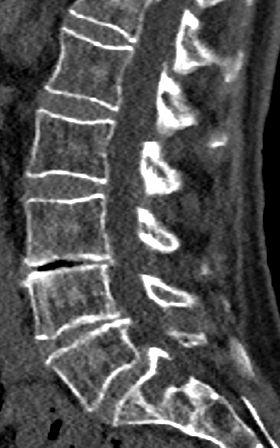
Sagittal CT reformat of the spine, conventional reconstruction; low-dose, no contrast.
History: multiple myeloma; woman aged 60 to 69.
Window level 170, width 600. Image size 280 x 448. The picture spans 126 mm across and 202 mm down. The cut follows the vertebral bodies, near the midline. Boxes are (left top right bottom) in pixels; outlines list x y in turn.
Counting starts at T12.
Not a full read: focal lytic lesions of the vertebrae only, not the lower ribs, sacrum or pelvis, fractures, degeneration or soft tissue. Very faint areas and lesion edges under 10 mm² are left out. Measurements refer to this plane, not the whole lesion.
Vertebrae in view: T12 to L5.
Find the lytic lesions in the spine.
Osteolytic lesion, 4 x 3 mm, at (44 162 52 169). 8 x 3 mm osteolytic lesion, at (77 162 91 173). Osteolytic lesion, 5 x 4 mm, at (34 209 43 218). Osteolytic lesion, 25 x 12 mm, at (75 198 103 251). 18 x 12 mm osteolytic lesion, outline (74 275 81 276 86 281 90 280 93 282 99 280 99 286 102 290 93 283 90 285 92 288 91 294 95 298 96 303 96 305 89 307 92 309 90 310 82 310 89 307 86 305 87 298 81 293 81 286 75 280). Osteolytic lesion, 6 x 4 mm, in 2 parts (size of the first), (79 384 89 395) and (87 395 95 404). Osteolytic lesion, 5 x 3 mm, at (102 362 108 372).
Summary: seven osteolytic lesions. Largest: 25 x 12 mm.